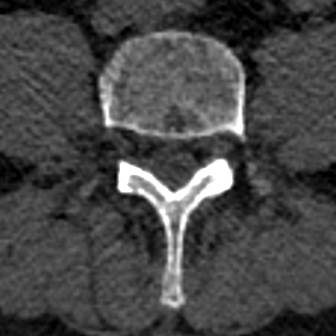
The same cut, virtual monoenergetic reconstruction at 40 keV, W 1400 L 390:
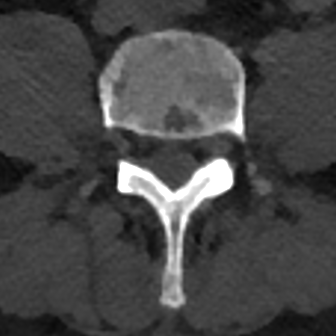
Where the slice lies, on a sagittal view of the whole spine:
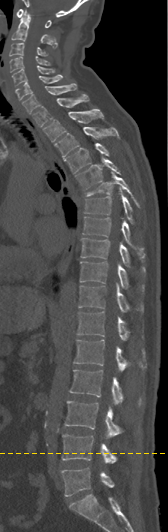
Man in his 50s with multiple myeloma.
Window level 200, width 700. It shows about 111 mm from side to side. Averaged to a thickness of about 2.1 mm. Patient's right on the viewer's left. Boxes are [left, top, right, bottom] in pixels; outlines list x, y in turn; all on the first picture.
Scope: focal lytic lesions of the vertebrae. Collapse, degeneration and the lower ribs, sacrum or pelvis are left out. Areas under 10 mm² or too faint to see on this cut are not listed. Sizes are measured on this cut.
Top picture: axial CT slice, enlarged on the vertebra, standard (polyenergetic) image; low-dose technique without contrast.
The slice passes through L4.
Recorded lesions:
[{"label": "focal osteolytic lesion", "size": "12 by 8 mm", "location": "[162, 106, 199, 132]", "density": "attenuation near 30 HU"}]